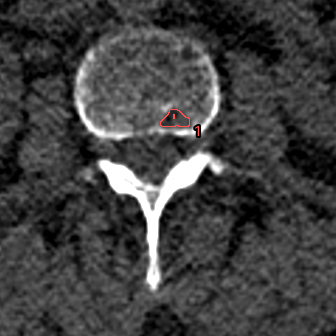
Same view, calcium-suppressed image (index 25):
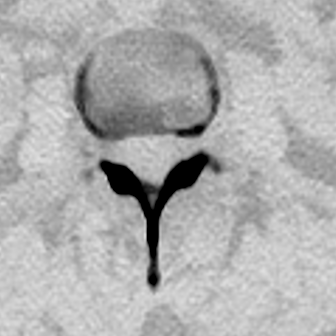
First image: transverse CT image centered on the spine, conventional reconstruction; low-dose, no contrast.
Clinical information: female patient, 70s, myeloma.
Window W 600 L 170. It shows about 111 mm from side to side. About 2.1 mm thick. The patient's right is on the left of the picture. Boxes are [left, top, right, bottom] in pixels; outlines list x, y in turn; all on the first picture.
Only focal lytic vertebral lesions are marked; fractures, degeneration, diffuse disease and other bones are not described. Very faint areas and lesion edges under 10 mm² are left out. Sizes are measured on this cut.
Lumbar spine.
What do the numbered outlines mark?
1. Focal osteolytic lesion, 9 x 5 mm, at [161, 110, 188, 125].